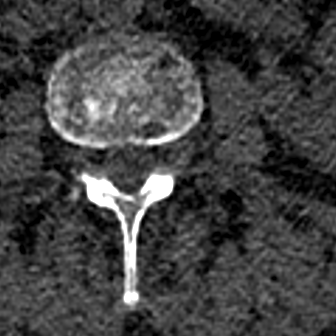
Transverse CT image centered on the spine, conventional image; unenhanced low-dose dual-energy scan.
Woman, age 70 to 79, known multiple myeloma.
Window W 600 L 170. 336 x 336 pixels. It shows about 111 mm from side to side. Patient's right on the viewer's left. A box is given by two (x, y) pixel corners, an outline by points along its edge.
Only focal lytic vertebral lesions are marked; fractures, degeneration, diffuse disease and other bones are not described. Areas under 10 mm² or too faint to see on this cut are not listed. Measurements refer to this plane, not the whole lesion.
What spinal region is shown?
Region: lumbar spine.
Level: L2.
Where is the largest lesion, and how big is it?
Focal lytic lesion, 10 x 4 mm, at (136, 122)-(165, 135).
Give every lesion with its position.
- Focal lytic lesion, 10 x 4 mm, at (136, 122)-(165, 135).
- Focal lytic lesion, 6 x 4 mm, at (159, 55)-(176, 68).